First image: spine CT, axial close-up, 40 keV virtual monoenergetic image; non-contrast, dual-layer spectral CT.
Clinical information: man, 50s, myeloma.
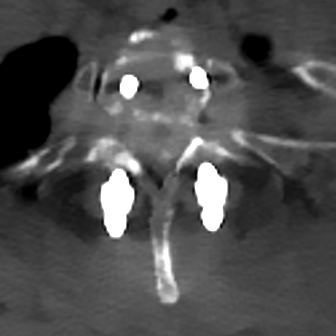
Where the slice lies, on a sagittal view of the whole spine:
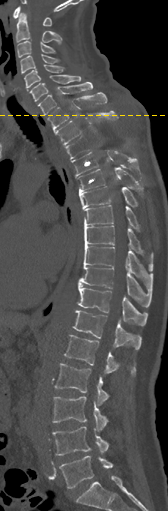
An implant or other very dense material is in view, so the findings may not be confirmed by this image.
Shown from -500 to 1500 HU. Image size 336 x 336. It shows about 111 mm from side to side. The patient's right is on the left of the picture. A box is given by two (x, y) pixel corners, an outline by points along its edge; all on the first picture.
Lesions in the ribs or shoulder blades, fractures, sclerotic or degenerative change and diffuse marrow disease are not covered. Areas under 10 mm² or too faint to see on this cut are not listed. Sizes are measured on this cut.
Levels in the slice: T1 and T2.
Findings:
No focal lytic lesion is marked on this image.